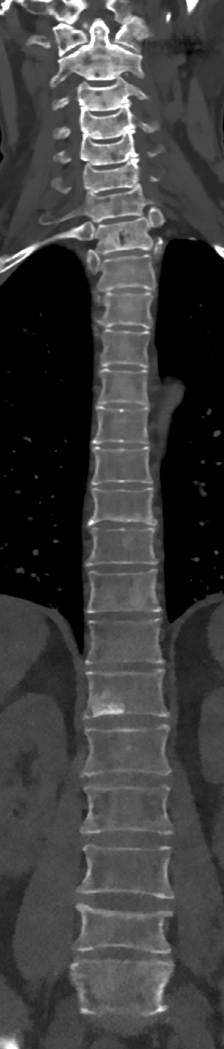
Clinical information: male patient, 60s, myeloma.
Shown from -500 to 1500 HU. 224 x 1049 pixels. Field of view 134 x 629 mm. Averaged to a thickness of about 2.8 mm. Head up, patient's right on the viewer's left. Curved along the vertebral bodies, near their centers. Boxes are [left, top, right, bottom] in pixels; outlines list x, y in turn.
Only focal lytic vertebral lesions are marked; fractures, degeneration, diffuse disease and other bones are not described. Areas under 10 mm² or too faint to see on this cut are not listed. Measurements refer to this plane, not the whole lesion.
Spine CT, coronal reformat, monoenergetic 40 keV image; low-dose, no contrast.
Vertebrae in view: C1 to L5.
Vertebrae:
C1: [26, 16, 146, 56]; C2: [51, 18, 143, 87]; C3: [53, 77, 146, 110]; C4: [54, 103, 157, 139]; C5: [54, 131, 161, 165]; C6: [53, 159, 158, 192]; C7: [42, 185, 150, 221]; T1: [95, 217, 152, 254]; T2: [97, 255, 155, 290]; T3: [100, 293, 152, 327]; T4: [100, 330, 149, 366]; T5: [98, 369, 148, 403]; T6: [92, 407, 148, 443]; T7: [92, 447, 152, 484]; T8: [89, 487, 155, 524]; T9: [87, 527, 157, 564]; T10: [87, 569, 161, 611]; T11: [86, 620, 163, 664]; T12: [83, 670, 168, 717]; L1: [81, 725, 171, 775]; L2: [81, 785, 173, 833]; L3: [77, 845, 173, 897]; L4: [73, 905, 171, 952]; L5: [70, 960, 173, 1014]
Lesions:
[{"label": "focal osteolytic lesion", "size": "5 x 4 mm", "location": "[84, 57, 91, 63]"},
{"label": "focal osteolytic lesion", "size": "6 x 4 mm", "location": "[117, 114, 126, 120]"},
{"label": "focal osteolytic lesion", "size": "5 x 3 mm", "location": "[111, 154, 116, 159]"},
{"label": "focal osteolytic lesion", "size": "5 x 2 mm", "location": "[120, 235, 123, 243]"},
{"label": "focal osteolytic lesion", "size": "7 x 4 mm", "location": "[95, 577, 102, 587]"},
{"label": "focal osteolytic lesion", "size": "6 x 3 mm", "location": "[96, 821, 104, 826]"},
{"label": "focal osteolytic lesion", "size": "7 x 5 mm", "location": "[101, 791, 109, 802]"},
{"label": "focal osteolytic lesion", "size": "14 x 6 mm", "location": "[141, 797, 161, 807]"},
{"label": "focal osteolytic lesion", "size": "9 x 4 mm", "location": "[153, 859, 161, 872]"},
{"label": "focal osteolytic lesion", "size": "14 x 6 mm", "location": "[84, 985, 98, 1003]"}]